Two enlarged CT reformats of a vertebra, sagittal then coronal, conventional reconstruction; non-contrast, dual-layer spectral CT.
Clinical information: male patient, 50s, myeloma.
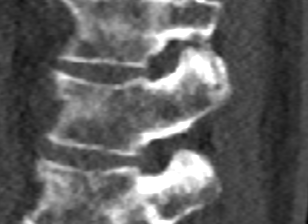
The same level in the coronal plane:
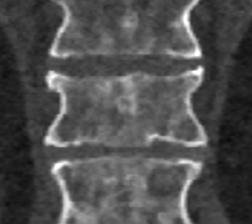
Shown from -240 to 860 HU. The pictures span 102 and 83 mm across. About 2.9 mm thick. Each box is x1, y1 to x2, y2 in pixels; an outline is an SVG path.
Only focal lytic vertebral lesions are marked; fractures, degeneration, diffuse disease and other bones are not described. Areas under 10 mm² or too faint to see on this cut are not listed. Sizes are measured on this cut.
Thoracic and lumbar spine.
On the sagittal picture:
- Lytic lesion, 6 x 5 mm, seen as 2 separate areas, of which the first was measured, x1=91 y1=2 x2=108 y2=18 and x1=124 y1=6 x2=140 y2=17.
- Lytic lesion, 30 x 14 mm, seen as 3 separate areas, of which the first was measured, outline M133 88H139L143 95H148L140 102L142 106H146L149 102L155 104L147 105L148 110L141 116L129 113L125 115L126 120L132 124L119 128V145L84 143L70 135L76 133L84 137L89 126L87 123H102L110 117L107 111L111 107L107 100L113 90L123 92L124 104H133L134 95L130 91Z, x1=159 y1=102 x2=178 y2=118 and x1=73 y1=84 x2=91 y2=94; about 100 HU inside.
- Lytic lesion, partly visible, at x1=36 y1=211 x2=54 y2=223.
- Lytic lesion, 10 x 7 mm, seen as 2 separate areas, of which the first was measured, x1=98 y1=177 x2=126 y2=200 and x1=65 y1=204 x2=85 y2=223; about 110 HU inside.
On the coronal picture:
Lytic lesion, partly visible, seen as 2 separate areas, x1=72 y1=0 x2=148 y2=37 and outline M159 0H188L173 11V20L167 24L171 29V35L167 33L157 37L148 26L140 25L138 19L142 16L157 14L161 7L173 8L172 5Z; about 50 HU inside.
Lytic lesion, 18 x 9 mm, outline M69 88L85 91L90 96L88 101L91 106L85 110L83 119L76 120L71 137L64 140L60 136L59 128L60 121L70 110V100L66 96Z; about 90 HU inside.
Lytic lesion, 15 x 9 mm, at x1=141 y1=82 x2=181 y2=108; about 120 HU inside.
Lytic lesion, 12 x 6 mm, at x1=64 y1=169 x2=85 y2=202; about 70 HU inside.
Lytic lesion, partly visible, at x1=142 y1=211 x2=157 y2=223.
Lytic lesion, 14 x 11 mm, at x1=147 y1=165 x2=185 y2=199; about 90 HU inside.